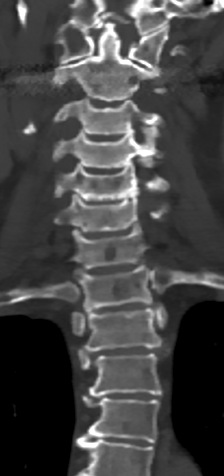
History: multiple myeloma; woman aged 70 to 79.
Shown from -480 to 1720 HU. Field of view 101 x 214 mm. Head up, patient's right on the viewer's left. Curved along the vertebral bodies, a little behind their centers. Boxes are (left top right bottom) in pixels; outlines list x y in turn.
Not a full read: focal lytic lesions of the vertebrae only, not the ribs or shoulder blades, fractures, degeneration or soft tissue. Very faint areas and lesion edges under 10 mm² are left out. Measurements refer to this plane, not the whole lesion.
Coronal reconstruction of a spine CT, 40 keV virtual monoenergetic image; low-dose, no contrast.
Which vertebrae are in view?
The image shows C1 to T5.
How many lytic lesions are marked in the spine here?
Four osteolytic lesions.
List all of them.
1.2 x 0.8 cm osteolytic lesion, at (64 27 84 52).
0.6 x 0.4 cm osteolytic lesion, at (74 173 84 184).
0.5 x 0.4 cm osteolytic lesion, at (112 177 121 185).
0.6 x 0.5 cm osteolytic lesion, at (105 248 115 259).